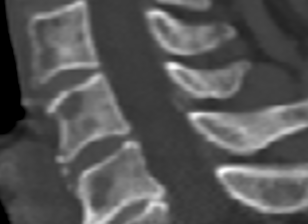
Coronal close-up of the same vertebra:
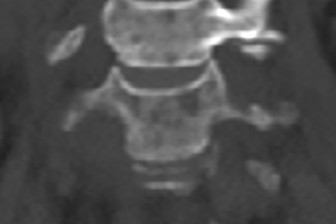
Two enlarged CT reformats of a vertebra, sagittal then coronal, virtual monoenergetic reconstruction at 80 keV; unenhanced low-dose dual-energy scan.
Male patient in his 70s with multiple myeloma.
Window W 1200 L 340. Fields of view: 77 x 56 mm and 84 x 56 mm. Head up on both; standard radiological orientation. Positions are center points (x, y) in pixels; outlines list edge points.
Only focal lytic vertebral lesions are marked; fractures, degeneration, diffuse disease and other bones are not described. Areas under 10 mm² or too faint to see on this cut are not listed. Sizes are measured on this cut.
Cervical spine.
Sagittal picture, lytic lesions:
5 x 3 mm osteolytic lesion, at center (45, 59).
7 x 4 mm osteolytic lesion, at center (71, 104).
6 x 4 mm osteolytic lesion, at center (101, 188).
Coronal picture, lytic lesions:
- 6 x 5 mm osteolytic lesion, at center (188, 102).
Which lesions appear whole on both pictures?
Sagittal center (71, 104) matches coronal center (188, 102); AP 6 mm, transverse 5 mm, craniocaudal 6 mm.